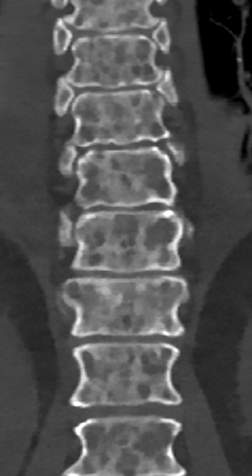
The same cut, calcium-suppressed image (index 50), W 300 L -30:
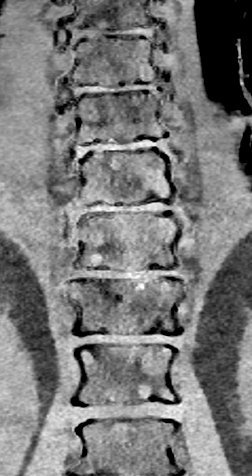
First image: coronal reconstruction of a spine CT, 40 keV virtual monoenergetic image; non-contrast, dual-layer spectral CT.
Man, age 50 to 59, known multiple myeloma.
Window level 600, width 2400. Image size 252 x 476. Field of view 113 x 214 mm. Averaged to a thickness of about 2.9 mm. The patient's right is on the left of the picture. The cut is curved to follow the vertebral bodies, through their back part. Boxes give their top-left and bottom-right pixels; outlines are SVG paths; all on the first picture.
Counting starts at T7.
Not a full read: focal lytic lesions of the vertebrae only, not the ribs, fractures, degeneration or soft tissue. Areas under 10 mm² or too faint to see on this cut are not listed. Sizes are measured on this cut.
The image shows T7 to L2.
Vertebrae:
T7: x1=68 y1=0 x2=154 y2=30
T8: x1=68 y1=36 x2=160 y2=86
T9: x1=72 y1=89 x2=168 y2=146
T10: x1=76 y1=148 x2=177 y2=206
T11: x1=72 y1=211 x2=181 y2=271
T12: x1=62 y1=276 x2=187 y2=336
L1: x1=70 y1=343 x2=181 y2=405
L2: x1=62 y1=416 x2=184 y2=475
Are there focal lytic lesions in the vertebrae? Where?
| Label | Size on this cut | Position |
|---|---|---|
| osteolytic lesion | 10 mm | x1=118 y1=10 x2=137 y2=20 |
| osteolytic lesion | 10 mm | x1=114 y1=44 x2=126 y2=65 |
| osteolytic lesion | 12 mm | seen as 4 separate areas, of which the first was measured, x1=113 y1=105 x2=124 y2=130, x1=79 y1=127 x2=92 y2=140, x1=151 y1=123 x2=161 y2=134 and x1=84 y1=112 x2=95 y2=117 |
| osteolytic lesion | 20 mm | seen as 3 separate areas, of which the first was measured, outline M146 156H154L162 162L164 167L162 177L168 185V194L166 196H162L154 187L149 186L148 176L144 172H134L144 169L145 164L142 161Z, x1=83 y1=166 x2=101 y2=199 and x1=111 y1=160 x2=118 y2=169 |
| osteolytic lesion | 15 mm | seen as 3 separate areas, of which the first was measured, x1=145 y1=219 x2=175 y2=241, x1=93 y1=232 x2=103 y2=245 and x1=89 y1=254 x2=101 y2=264 |
| osteolytic lesion | 15 mm | x1=68 y1=282 x2=99 y2=305 |
| osteolytic lesion | 6 mm | x1=123 y1=315 x2=130 y2=326 |
| osteolytic lesion | 5 mm | x1=159 y1=282 x2=168 y2=292 |
| osteolytic lesion | 12 mm | x1=83 y1=352 x2=94 y2=377 |
| osteolytic lesion | 6 mm | x1=126 y1=355 x2=134 y2=366 |
| osteolytic lesion | 7 mm | x1=138 y1=384 x2=149 y2=397 |
| osteolytic lesion | 15 mm | x1=142 y1=348 x2=170 y2=374 |
| osteolytic lesion | 21 mm | seen as 2 separate areas, of which the first was measured, x1=133 y1=422 x2=170 y2=467 and outline M89 426H99L103 428L97 451L100 452L105 450L107 452L105 455L108 459L102 464L98 454L92 455L90 457V464L93 466L92 472H85L83 460L89 457L85 432Z |
| osteolytic lesion | partly visible | x1=117 y1=448 x2=137 y2=475 |